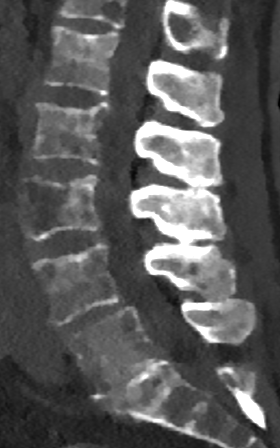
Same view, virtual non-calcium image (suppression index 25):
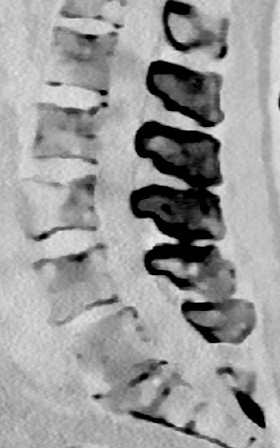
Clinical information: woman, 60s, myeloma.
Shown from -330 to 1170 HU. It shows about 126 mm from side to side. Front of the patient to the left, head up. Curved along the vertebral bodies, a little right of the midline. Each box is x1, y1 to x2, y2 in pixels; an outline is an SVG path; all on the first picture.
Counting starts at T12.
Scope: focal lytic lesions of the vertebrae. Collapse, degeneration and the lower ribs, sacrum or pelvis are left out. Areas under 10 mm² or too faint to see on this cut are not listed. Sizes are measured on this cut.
Top picture: sagittal CT reformat of the spine, 40 keV virtual monoenergetic image; low-dose technique without contrast.
The image shows T12 to L5.
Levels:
T12: x1=61 y1=0 x2=228 y2=57
L1: x1=44 y1=25 x2=223 y2=126
L2: x1=31 y1=103 x2=221 y2=187
L3: x1=25 y1=175 x2=223 y2=243
L4: x1=33 y1=243 x2=234 y2=324
L5: x1=70 y1=299 x2=254 y2=382
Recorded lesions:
Partly visible focal osteolytic lesion, at x1=102 y1=0 x2=121 y2=18. Focal osteolytic lesion, 1.2 x 0.8 cm, at x1=170 y1=16 x2=191 y2=40. 2.6 x 2.0 cm focal osteolytic lesion, seen as 3 separate areas, of which the first was measured, outline M25 183H35L38 186L50 187L54 190L69 189L67 193L62 195L64 202L56 213V220L60 225L34 233L29 214L31 209L29 191Z, x1=79 y1=191 x2=89 y2=203 and x1=81 y1=211 x2=90 y2=220. 1.0 x 0.7 cm focal osteolytic lesion, at x1=40 y1=264 x2=56 y2=284. 1.2 x 0.9 cm focal osteolytic lesion, seen as 2 separate areas, of which the first was measured, x1=84 y1=254 x2=106 y2=276 and x1=99 y1=278 x2=111 y2=297. Focal osteolytic lesion, 0.5 x 0.3 cm, at x1=190 y1=265 x2=197 y2=275. Focal osteolytic lesion, 0.8 x 0.5 cm, at x1=123 y1=318 x2=134 y2=333.
Summary: seven focal osteolytic lesions.